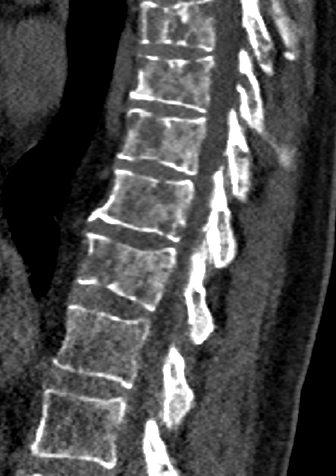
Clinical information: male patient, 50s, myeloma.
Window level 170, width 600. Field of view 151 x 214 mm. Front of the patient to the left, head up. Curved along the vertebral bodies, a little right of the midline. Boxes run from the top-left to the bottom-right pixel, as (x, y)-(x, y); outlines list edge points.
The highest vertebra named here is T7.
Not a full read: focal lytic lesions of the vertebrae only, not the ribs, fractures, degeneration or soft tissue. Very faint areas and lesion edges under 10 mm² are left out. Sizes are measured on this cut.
Spine CT, sagittal reformat, conventional image; low-dose, no contrast.
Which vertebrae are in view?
The image shows T7 to L2.
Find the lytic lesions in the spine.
Osteolytic lesion, 16 mm, seen as 2 separate areas, of which the first was measured, (168, 16)-(198, 44) and (147, 8)-(165, 40); about 80 HU inside.
Osteolytic lesion, 8 mm, at (199, 3)-(213, 16).
Osteolytic lesion, 16 mm, seen as 5 separate areas, of which the first was measured, (173, 63)-(202, 91), (149, 72)-(160, 91), (183, 94)-(193, 103), (162, 92)-(178, 98) and (158, 60)-(167, 71); about 70 HU inside.
Osteolytic lesion, 5 mm, at (129, 114)-(137, 123).
Osteolytic lesion, 20 mm, at (134, 118)-(163, 155); about 70 HU inside.
Osteolytic lesion, 12 mm, at (121, 196)-(141, 215); about 50 HU inside.
Osteolytic lesion, 12 mm, at (151, 184)-(174, 203); about 60 HU inside.
Osteolytic lesion, 8 mm, at (158, 218)-(174, 232).
Osteolytic lesion, 20 mm, at (84, 240)-(116, 282); about 70 HU inside.
Osteolytic lesion, 8 mm, seen as 2 separate areas, of which the first was measured, (134, 287)-(151, 298) and (137, 272)-(149, 281).
Osteolytic lesion, 14 mm, seen as 2 separate areas, of which the first was measured, (73, 415)-(103, 429) and (60, 425)-(72, 444); about 30 HU inside.